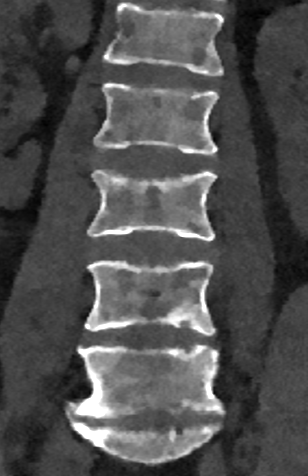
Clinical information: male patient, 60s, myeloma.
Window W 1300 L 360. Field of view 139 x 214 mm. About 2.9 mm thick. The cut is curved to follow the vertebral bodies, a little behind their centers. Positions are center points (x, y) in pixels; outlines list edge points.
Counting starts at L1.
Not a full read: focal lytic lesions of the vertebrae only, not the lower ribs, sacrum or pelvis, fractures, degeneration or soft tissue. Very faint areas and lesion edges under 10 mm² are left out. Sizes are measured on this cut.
Coronal reconstruction of a spine CT, 40 keV virtual monoenergetic image; unenhanced low-dose dual-energy scan.
Levels shown: L1 to L5.
Lesions:
9 x 6 mm lytic lesion, at center (128, 27). 8 x 6 mm lytic lesion, at center (198, 57). Lytic lesion, 12 x 9 mm, at center (121, 112). Lytic lesion, 11 x 6 mm, at center (153, 197). 10 x 8 mm lytic lesion, at center (126, 281). 17 x 8 mm lytic lesion, at center (158, 310). 18 x 8 mm lytic lesion, at center (187, 276). Lytic lesion, 25 x 4 mm, at center (147, 358).
Total: eight lytic lesions. The largest measures 25 x 4 mm.